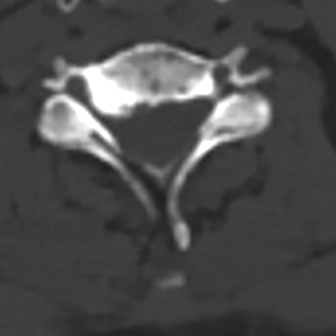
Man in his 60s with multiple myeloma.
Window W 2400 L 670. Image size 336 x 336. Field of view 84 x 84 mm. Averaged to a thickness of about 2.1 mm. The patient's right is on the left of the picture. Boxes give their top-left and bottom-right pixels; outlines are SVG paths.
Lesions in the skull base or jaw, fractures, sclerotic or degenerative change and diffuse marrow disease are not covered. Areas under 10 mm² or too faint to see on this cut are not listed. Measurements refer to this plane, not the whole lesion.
Transverse CT image centered on the spine, 40 keV virtual monoenergetic image; low-dose technique without contrast.
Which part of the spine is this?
Region: cervical spine.
The slice cuts parts of C5 and C6.
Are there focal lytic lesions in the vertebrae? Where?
No focal lytic lesion is marked on this image.